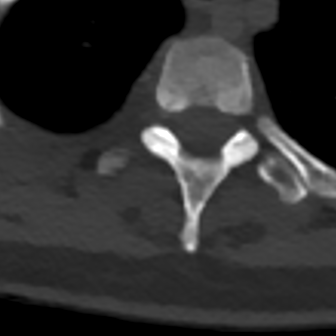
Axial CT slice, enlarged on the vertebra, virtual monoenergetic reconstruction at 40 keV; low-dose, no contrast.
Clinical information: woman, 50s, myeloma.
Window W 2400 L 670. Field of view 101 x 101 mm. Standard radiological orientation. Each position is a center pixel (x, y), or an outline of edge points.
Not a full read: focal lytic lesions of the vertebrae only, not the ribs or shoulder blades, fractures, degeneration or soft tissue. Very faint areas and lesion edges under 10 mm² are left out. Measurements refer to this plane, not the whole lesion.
Thoracic spine.
Levels in the slice: T2 and T3.
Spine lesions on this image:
No focal lytic lesion is marked on this image.